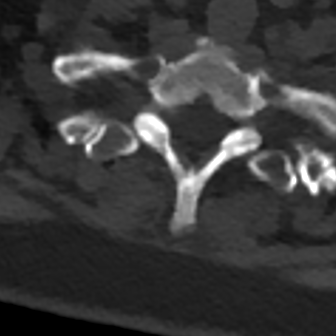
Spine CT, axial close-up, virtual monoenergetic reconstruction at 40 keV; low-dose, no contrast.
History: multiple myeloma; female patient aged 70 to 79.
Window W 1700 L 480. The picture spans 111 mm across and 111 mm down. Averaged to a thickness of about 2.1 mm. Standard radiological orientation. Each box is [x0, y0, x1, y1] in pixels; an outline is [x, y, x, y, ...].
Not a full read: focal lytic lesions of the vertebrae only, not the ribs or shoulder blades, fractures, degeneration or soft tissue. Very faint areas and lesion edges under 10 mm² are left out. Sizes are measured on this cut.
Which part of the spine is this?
Thoracic spine.
Levels in the slice: T1 and T2.
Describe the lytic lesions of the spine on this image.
No focal lytic lesion is marked on this image.